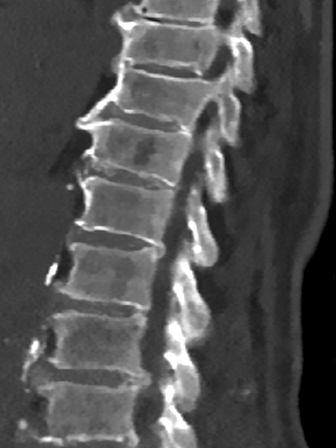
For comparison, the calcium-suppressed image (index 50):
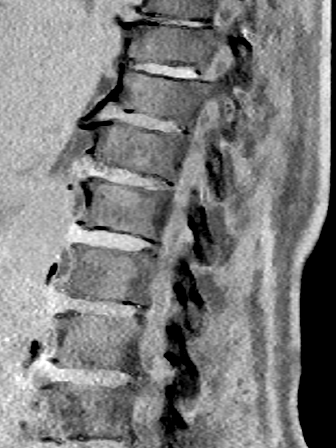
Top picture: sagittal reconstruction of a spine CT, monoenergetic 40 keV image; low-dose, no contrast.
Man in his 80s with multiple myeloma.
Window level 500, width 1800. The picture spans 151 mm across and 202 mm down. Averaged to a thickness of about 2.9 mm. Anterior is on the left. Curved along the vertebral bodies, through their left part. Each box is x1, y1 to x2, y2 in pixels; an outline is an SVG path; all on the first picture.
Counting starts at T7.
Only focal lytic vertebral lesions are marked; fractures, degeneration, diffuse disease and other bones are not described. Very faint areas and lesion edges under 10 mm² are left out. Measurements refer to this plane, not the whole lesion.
The image shows T7 to L2.
Levels:
T7: x1=132 y1=0 x2=258 y2=32; T8: x1=116 y1=8 x2=254 y2=92; T9: x1=82 y1=61 x2=241 y2=144; T10: x1=79 y1=121 x2=226 y2=201; T11: x1=75 y1=176 x2=217 y2=266; T12: x1=57 y1=243 x2=208 y2=340; L1: x1=49 y1=312 x2=200 y2=408; L2: x1=38 y1=380 x2=195 y2=447
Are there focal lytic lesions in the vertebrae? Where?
Focal lytic lesion, 14 x 9 mm, at x1=133 y1=138 x2=154 y2=164.
Total: one focal lytic lesion.